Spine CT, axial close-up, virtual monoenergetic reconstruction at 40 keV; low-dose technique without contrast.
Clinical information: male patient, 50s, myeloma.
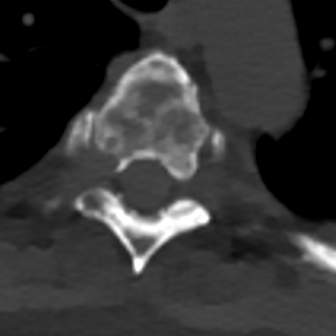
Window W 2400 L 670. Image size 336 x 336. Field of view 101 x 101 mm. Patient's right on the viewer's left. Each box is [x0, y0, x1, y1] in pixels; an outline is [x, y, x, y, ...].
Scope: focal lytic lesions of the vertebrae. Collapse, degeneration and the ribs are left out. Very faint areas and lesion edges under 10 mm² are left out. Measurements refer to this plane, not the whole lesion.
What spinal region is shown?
The slice lies in the thoracic spine.
Levels in the slice: T3 and T4.
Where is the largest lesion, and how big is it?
9 x 6 mm focal lytic lesion, outline [116, 118, 133, 118, 141, 126, 141, 135, 125, 136, 123, 126, 114, 122].